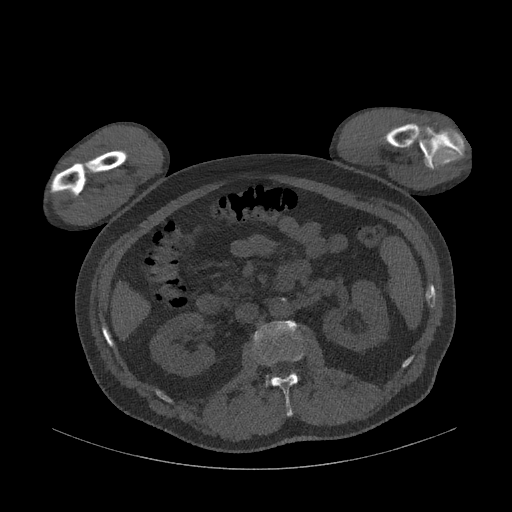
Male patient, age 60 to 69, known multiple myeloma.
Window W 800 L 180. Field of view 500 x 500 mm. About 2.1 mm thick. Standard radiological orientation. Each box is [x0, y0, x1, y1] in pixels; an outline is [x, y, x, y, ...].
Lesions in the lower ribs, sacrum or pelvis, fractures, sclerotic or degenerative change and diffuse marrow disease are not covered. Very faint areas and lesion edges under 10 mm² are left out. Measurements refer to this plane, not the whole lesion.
Axial CT slice of the trunk, 120 keV virtual monoenergetic image; low-dose technique without contrast.
Lumbar spine.
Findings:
No lytic lesion is recorded on this cut.